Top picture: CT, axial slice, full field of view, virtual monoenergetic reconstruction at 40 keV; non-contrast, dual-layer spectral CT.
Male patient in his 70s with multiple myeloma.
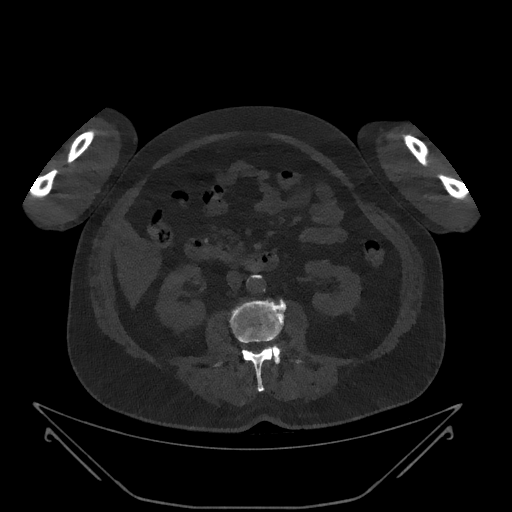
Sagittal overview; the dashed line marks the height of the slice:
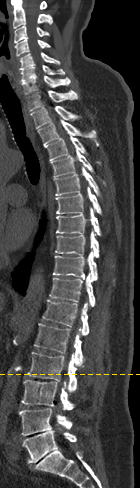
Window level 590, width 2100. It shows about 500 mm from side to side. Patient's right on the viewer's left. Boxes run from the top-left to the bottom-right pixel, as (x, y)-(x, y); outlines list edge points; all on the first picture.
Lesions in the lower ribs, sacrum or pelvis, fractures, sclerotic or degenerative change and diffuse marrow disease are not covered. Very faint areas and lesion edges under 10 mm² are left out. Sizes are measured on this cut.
The slice cuts parts of L2 and L3.
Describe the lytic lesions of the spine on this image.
No lytic lesion was outlined on this cut.